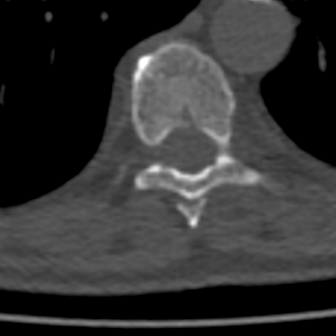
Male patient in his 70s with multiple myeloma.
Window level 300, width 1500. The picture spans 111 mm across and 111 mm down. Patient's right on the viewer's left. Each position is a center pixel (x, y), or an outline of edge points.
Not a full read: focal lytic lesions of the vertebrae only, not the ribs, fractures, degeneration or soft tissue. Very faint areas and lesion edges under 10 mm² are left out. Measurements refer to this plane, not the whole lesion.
Spine CT, axial close-up, conventional image; non-contrast, dual-layer spectral CT.
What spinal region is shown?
The slice lies in the thoracic spine.
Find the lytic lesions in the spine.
No lytic lesion was outlined on this cut.